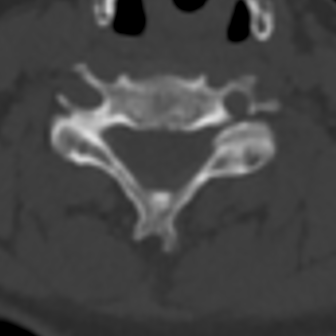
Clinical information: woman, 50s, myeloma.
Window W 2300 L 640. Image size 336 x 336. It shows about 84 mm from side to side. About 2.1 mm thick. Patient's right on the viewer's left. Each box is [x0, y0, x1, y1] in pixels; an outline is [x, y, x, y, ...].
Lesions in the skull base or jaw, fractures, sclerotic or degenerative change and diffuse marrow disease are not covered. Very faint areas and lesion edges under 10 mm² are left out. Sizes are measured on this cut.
Axial CT of the spine, zoomed in, standard (polyenergetic) image; low-dose, no contrast.
The slice lies in the cervical spine.
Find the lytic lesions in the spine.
No lytic lesion was outlined on this cut.